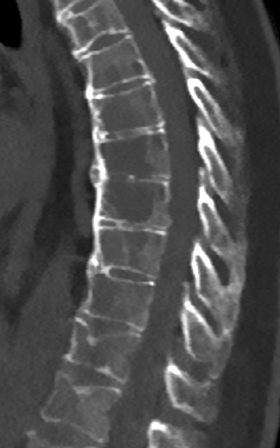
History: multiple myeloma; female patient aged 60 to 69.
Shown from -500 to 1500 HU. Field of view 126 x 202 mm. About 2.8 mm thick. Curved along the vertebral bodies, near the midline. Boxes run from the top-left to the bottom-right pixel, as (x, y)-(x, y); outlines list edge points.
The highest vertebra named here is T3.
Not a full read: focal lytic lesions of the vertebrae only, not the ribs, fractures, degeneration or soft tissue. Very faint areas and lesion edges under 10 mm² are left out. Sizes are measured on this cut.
Sagittal reconstruction of a spine CT, 40 keV virtual monoenergetic image; low-dose, no contrast.
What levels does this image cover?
Vertebrae in view: T3 to L1.
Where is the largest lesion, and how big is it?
24 mm lytic lesion, in 3 parts (size of the first), outline (110, 182) (131, 185) (143, 183) (148, 188) (147, 190) (152, 193) (152, 206) (148, 218) (145, 220) (121, 218) (107, 197), outline (139, 137) (146, 138) (144, 141) (146, 147) (144, 160) (152, 167) (152, 170) (145, 176) (110, 171) (107, 168) (107, 159) (103, 153) (103, 144) (134, 140) and (153, 135)-(160, 143).
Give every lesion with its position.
- 11 mm lytic lesion, in 2 parts (size of the first), (76, 17)-(91, 40) and (93, 7)-(106, 27).
- 7 mm lytic lesion, at (105, 67)-(119, 82).
- 8 mm lytic lesion, at (130, 60)-(140, 74).
- 24 mm lytic lesion, in 3 parts (size of the first), outline (110, 182) (131, 185) (143, 183) (148, 188) (147, 190) (152, 193) (152, 206) (148, 218) (145, 220) (121, 218) (107, 197), outline (139, 137) (146, 138) (144, 141) (146, 147) (144, 160) (152, 167) (152, 170) (145, 176) (110, 171) (107, 168) (107, 159) (103, 153) (103, 144) (134, 140) and (153, 135)-(160, 143).
- 16 mm lytic lesion, in 2 parts (size of the first), (124, 231)-(146, 265) and (101, 232)-(122, 260).
- 18 mm lytic lesion, at (92, 274)-(116, 313).